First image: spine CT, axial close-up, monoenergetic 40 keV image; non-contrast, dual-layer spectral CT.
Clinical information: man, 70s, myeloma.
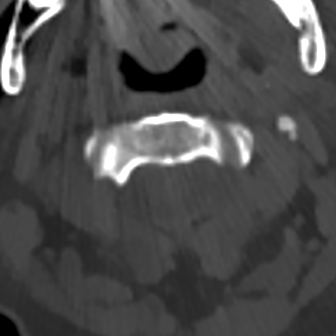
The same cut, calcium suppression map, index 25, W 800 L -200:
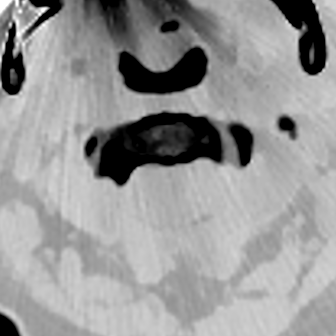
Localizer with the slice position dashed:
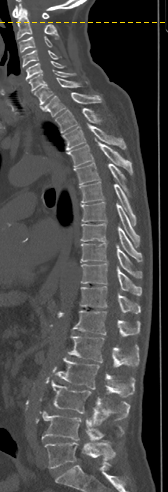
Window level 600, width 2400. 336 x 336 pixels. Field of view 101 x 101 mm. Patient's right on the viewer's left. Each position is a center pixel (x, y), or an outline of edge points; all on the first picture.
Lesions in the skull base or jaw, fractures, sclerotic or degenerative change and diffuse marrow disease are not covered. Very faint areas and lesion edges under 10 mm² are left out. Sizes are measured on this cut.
The slice cuts parts of C1 and C2.
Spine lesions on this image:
No lytic lesion is recorded on this cut.